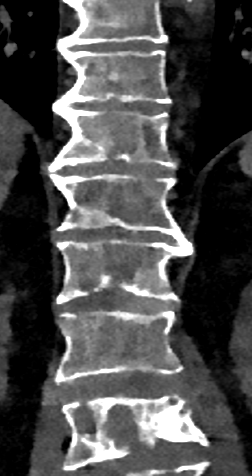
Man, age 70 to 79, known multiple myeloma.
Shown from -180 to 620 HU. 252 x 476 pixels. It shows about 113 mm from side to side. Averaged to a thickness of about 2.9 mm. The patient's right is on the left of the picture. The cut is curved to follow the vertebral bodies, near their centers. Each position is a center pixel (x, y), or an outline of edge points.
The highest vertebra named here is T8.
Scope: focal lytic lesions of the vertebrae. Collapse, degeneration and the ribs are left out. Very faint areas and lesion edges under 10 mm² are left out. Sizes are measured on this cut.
Spine CT, coronal reformat, virtual monoenergetic reconstruction at 40 keV; low-dose technique without contrast.
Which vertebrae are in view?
The image shows T8 to L3.
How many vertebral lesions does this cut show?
Eight focal osteolytic lesions.
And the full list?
- Focal osteolytic lesion, 1.2 x 0.9 cm, at center (148, 25).
- Focal osteolytic lesion, 0.6 x 0.3 cm, at center (89, 68).
- Focal osteolytic lesion, 1.5 x 0.7 cm, at center (150, 140).
- Focal osteolytic lesion, 1.0 x 0.5 cm, at center (89, 282).
- Focal osteolytic lesion, 1.4 x 1.0 cm, at center (120, 269).
- Focal osteolytic lesion, 1.4 x 0.9 cm, at center (84, 419).
- Focal osteolytic lesion, 2.1 x 1.5 cm, at center (122, 426).
- Focal osteolytic lesion, partly visible, at center (174, 473).